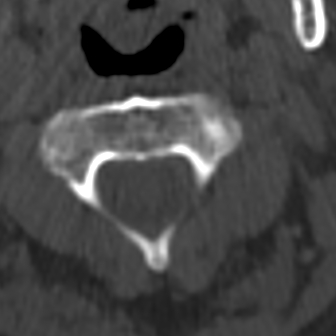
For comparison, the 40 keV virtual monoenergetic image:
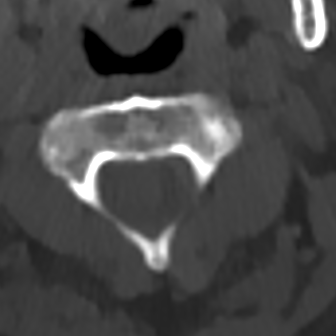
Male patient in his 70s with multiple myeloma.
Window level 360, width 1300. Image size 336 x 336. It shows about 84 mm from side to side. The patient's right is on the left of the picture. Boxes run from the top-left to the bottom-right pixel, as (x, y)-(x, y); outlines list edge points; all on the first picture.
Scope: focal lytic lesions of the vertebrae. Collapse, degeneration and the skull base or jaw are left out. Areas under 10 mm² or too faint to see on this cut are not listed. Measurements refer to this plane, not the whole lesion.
Top picture: axial CT of the spine, zoomed in, conventional reconstruction; unenhanced low-dose dual-energy scan.
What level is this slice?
The slice passes through C2.
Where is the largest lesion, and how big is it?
No lytic lesion is recorded on this cut.